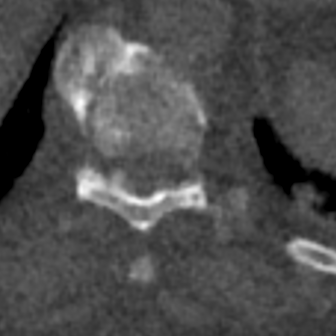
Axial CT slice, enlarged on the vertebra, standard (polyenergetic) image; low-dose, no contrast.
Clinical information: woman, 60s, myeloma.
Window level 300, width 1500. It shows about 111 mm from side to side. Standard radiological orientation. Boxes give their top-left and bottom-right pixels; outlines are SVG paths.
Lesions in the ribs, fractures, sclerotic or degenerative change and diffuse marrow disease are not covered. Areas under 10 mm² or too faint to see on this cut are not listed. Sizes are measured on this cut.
Thoracic spine.
Vertebra: x1=56 y1=28 x2=226 y2=233.
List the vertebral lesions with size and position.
No lytic lesion is recorded on this cut.